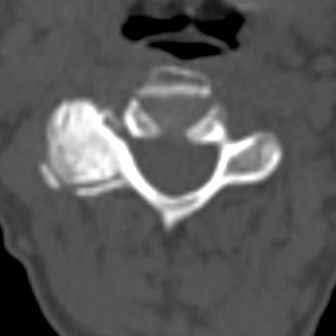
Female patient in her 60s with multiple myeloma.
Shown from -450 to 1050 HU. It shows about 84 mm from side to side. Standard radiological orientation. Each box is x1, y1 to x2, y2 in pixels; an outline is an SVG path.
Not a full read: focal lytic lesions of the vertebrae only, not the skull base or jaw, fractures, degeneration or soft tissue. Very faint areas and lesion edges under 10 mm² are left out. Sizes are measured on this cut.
Axial CT slice, enlarged on the vertebra, standard (polyenergetic) image; non-contrast, dual-layer spectral CT.
The slice lies in the cervical spine.
Spine lesions on this image:
No lytic lesion is recorded on this cut.